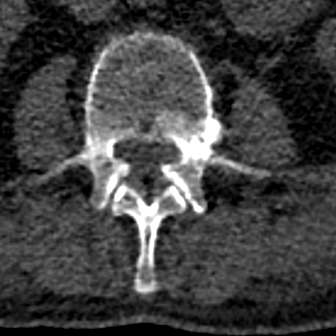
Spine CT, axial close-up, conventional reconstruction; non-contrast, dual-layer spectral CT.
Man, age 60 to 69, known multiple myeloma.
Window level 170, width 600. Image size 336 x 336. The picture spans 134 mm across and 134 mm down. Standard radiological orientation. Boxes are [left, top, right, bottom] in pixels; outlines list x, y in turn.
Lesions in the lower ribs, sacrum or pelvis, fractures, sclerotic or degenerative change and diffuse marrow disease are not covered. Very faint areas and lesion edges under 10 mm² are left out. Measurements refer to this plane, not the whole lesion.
The slice lies in the lumbar spine.
The slice cuts parts of L2 and L3.
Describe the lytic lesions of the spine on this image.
No focal lytic lesion is marked on this image.